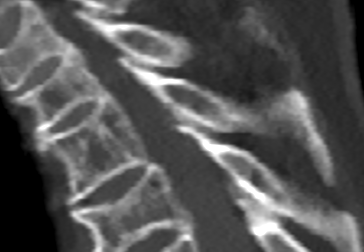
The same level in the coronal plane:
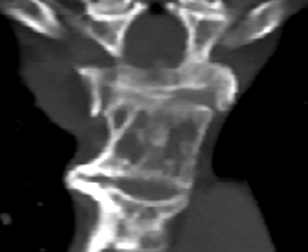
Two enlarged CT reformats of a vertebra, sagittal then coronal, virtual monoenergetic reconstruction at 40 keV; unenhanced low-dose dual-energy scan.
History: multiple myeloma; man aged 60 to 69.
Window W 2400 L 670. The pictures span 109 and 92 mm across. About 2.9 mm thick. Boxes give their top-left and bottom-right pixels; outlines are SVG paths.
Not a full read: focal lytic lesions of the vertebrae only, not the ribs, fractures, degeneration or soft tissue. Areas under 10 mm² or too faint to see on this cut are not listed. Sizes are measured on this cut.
Thoracic spine.
Centered on T4. Also in view: T2, T3, T5 and T6.
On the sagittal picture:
8 by 7 mm focal osteolytic lesion, at x1=40 y1=89 x2=65 y2=114. Focal osteolytic lesion, 13 by 7 mm, outline M81 132L95 134L101 147L110 155L111 159L104 165L103 170L94 172L89 169V141L80 135Z. Focal osteolytic lesion, 8 by 5 mm, at x1=102 y1=113 x2=120 y2=137. 10 by 4 mm focal osteolytic lesion, at x1=99 y1=217 x2=117 y2=246.
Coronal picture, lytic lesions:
6 by 4 mm focal osteolytic lesion, at x1=114 y1=109 x2=126 y2=125. Focal osteolytic lesion, 15 by 8 mm, outline M141 114L145 115L146 121L142 127L133 130L142 145V153L135 161H131L118 155L117 144Z. 14 by 8 mm focal osteolytic lesion, at x1=163 y1=120 x2=196 y2=160.
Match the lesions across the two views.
Sagittal x1=80 y1=132 x2=111 y2=172 matches coronal x1=117 y1=114 x2=146 y2=161; AP 9 mm, transverse 9 mm, craniocaudal 14 mm.
Sagittal x1=102 y1=113 x2=120 y2=137 matches coronal x1=114 y1=109 x2=126 y2=125; AP 6 mm, transverse 4 mm, craniocaudal 7 mm.